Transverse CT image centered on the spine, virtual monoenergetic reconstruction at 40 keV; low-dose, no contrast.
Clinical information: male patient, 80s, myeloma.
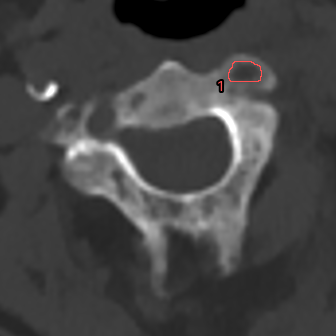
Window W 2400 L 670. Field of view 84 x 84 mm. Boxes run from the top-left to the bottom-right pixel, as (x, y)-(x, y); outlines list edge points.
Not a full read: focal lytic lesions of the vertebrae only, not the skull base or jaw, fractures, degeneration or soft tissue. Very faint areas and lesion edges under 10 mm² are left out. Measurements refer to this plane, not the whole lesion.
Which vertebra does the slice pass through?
Level: C2.
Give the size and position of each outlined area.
1. 0.8 x 0.5 cm focal osteolytic lesion, at (229, 62)-(260, 80).